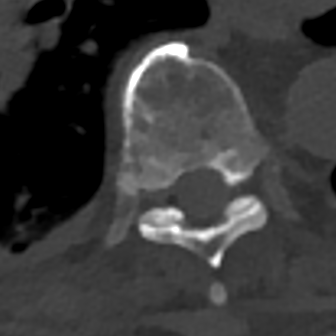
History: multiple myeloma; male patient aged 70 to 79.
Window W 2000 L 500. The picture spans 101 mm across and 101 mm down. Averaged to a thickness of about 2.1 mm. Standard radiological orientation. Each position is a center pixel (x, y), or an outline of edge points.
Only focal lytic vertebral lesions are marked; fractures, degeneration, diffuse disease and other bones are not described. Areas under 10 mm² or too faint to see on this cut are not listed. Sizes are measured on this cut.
Axial CT of the spine, zoomed in, 40 keV virtual monoenergetic image; non-contrast, dual-layer spectral CT.
The slice lies in the thoracic spine.
Levels in the slice: T8 and T9.
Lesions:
23 x 12 mm osteolytic lesion, in 2 parts (size of the first), outline (172, 63) (180, 66) (181, 73) (188, 80) (195, 76) (205, 78) (212, 82) (210, 88) (213, 91) (228, 88) (233, 101) (232, 108) (222, 109) (216, 103) (212, 109) (197, 116) (195, 112) (207, 102) (206, 97) (189, 97) (185, 101) (183, 97) (178, 96) (172, 103) (169, 102) (169, 83) (166, 76) (175, 71) (170, 67) and center (153, 98).
Summary: one osteolytic lesion.